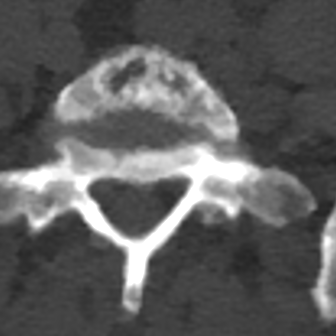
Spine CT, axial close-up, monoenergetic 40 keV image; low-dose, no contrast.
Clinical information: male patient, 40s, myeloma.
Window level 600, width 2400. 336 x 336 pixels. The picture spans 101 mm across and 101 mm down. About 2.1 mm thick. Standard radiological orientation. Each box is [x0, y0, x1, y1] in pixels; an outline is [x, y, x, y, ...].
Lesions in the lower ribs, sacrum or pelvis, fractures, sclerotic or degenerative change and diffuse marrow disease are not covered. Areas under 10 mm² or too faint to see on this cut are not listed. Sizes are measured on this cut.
Lumbar spine.
The vertebra's cross-section is at [54, 45, 235, 217].
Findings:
| Label | Size on this cut | Position |
|---|---|---|
| lytic lesion | 1.1 x 0.5 cm | outline [131, 61, 138, 62, 143, 70, 114, 89, 111, 80] |